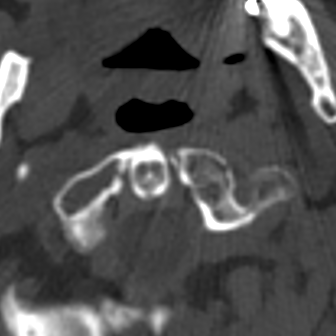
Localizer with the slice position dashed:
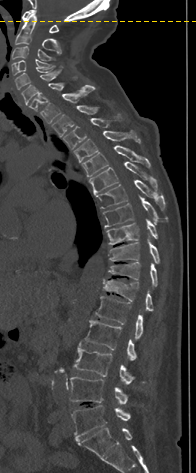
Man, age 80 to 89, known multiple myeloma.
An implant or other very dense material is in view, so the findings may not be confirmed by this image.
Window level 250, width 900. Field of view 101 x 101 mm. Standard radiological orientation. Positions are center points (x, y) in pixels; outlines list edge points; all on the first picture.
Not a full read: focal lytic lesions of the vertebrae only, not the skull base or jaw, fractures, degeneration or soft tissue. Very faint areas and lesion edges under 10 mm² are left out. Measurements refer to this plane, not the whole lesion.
First image: transverse CT image centered on the spine, 120 keV virtual monoenergetic image; non-contrast, dual-layer spectral CT.
The slice cuts parts of C1 and C2.
Findings:
Focal osteolytic lesion, 16 by 6 mm, outline (104, 168) (111, 170) (108, 185) (81, 206) (73, 208) (67, 202) (67, 195) (81, 181) (93, 178).